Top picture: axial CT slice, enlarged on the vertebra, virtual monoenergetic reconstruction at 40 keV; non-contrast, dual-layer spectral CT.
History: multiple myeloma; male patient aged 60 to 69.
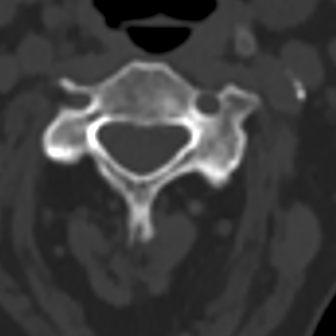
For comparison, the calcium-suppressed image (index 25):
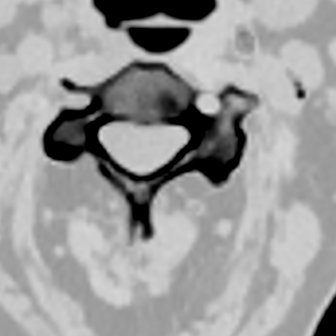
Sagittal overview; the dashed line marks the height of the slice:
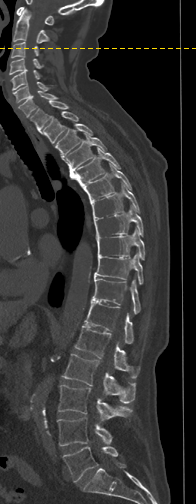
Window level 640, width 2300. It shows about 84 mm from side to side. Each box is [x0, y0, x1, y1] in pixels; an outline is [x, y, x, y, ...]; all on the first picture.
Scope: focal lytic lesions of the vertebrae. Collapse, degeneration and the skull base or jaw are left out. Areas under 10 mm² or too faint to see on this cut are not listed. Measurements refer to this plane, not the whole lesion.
The slice passes through C3.
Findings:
No focal lytic lesion is marked on this image.